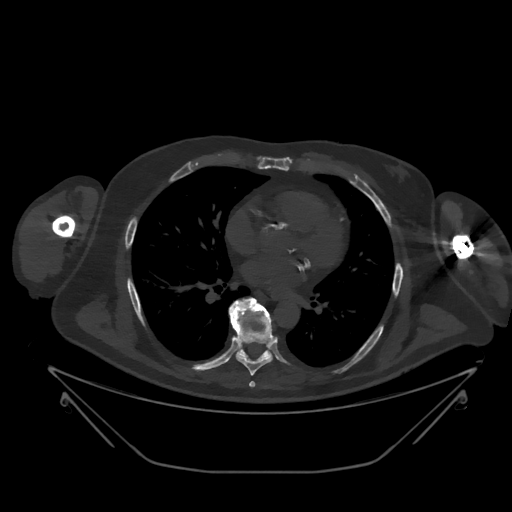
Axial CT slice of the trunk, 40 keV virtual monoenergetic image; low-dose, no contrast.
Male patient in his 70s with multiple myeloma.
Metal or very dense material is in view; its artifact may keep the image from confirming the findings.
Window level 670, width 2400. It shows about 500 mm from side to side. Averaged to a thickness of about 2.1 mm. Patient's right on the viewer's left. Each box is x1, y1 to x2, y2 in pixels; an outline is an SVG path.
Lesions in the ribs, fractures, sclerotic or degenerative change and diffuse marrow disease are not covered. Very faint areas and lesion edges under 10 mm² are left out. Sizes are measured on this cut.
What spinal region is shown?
The slice lies in the thoracic spine.
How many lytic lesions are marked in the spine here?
No focal lytic lesion is marked on this image.